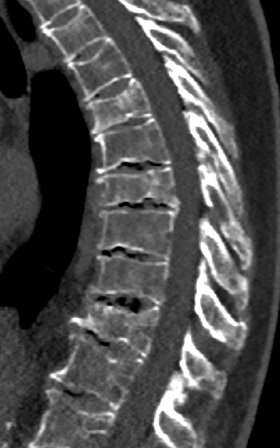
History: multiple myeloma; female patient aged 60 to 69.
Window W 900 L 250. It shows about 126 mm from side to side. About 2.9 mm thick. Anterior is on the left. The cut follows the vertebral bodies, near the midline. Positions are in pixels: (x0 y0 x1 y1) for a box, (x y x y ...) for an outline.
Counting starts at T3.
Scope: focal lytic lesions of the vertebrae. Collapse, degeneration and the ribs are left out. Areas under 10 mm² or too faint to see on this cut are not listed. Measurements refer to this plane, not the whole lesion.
Sagittal reconstruction of a spine CT, standard (polyenergetic) image; low-dose, no contrast.
Vertebrae in view: T3 to L1.
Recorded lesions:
Partly shown focal lytic lesion, at (37 0 53 18). 11 x 5 mm focal lytic lesion, at (54 32 73 51). 12 x 7 mm focal lytic lesion, at (78 66 98 89). 6 x 3 mm focal lytic lesion, at (110 178 117 190).
Total: four focal lytic lesions.